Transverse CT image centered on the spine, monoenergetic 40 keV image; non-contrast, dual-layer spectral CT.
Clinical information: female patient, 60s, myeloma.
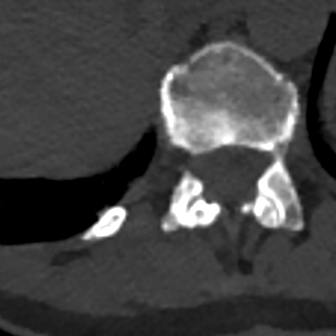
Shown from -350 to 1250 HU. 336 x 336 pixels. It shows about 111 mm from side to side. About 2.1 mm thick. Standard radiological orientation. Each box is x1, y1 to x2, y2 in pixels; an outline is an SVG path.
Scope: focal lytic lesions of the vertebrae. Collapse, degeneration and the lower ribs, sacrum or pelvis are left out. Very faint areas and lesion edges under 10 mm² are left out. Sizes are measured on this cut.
Thoracic and lumbar spine.
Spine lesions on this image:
- 7 by 5 mm focal osteolytic lesion, at x1=171 y1=80 x2=189 y2=96.
- 6 by 3 mm focal osteolytic lesion, at x1=191 y1=57 x2=204 y2=71.